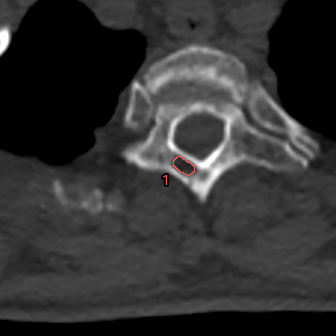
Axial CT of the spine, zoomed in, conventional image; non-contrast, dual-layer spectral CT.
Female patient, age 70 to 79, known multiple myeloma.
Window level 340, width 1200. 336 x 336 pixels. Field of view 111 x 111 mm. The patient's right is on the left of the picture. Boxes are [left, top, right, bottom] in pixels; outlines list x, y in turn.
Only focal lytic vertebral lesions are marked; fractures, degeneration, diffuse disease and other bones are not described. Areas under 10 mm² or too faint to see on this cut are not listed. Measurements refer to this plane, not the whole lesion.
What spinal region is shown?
The slice lies in the thoracic spine.
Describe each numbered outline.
1. 7 x 4 mm osteolytic lesion, at [174, 157, 193, 174].